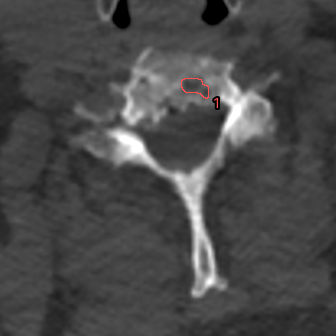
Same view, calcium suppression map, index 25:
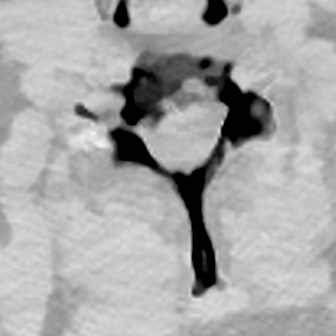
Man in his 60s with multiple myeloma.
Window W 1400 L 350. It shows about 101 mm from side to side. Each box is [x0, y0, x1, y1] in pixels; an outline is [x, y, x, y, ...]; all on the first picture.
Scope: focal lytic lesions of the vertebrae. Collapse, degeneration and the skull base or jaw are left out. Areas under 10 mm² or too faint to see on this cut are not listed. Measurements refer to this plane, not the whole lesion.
Top picture: spine CT, axial close-up, conventional image; non-contrast, dual-layer spectral CT.
The slice lies in the cervical spine.
Levels in the slice: C6 and C7.
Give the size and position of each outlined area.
1. Osteolytic lesion, 0.9 x 0.5 cm, outline [185, 79, 200, 80, 201, 84, 207, 87, 207, 96, 197, 91, 186, 91, 182, 86].